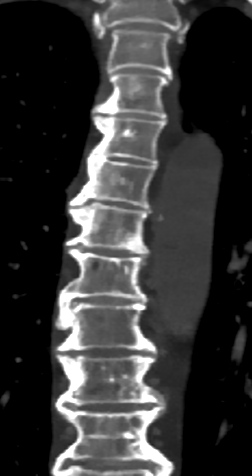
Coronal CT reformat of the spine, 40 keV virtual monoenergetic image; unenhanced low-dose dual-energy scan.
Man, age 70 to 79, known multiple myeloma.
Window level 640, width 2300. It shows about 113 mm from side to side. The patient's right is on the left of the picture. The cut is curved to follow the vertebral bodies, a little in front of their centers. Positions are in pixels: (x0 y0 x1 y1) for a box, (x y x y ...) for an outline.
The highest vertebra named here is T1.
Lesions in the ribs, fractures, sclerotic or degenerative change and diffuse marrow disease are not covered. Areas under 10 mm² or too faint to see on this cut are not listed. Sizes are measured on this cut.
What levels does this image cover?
The image shows T1 to T11.
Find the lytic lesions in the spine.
7 x 3 mm osteolytic lesion, at (161 16 176 23).
9 x 6 mm osteolytic lesion, at (123 215 135 233).
10 x 7 mm osteolytic lesion, in 3 parts (size of the first), (114 361 130 376), (88 380 102 394) and (92 362 100 372).